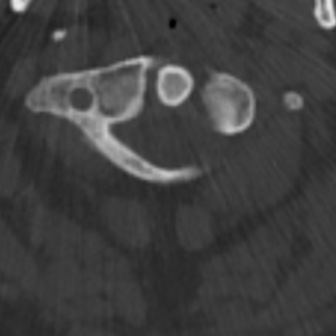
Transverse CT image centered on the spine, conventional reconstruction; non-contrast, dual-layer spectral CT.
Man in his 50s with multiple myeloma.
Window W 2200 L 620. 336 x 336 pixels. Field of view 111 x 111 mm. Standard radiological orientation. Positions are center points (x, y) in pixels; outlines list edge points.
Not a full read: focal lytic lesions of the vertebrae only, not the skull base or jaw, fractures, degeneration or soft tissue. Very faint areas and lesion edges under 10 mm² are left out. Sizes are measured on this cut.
Levels in the slice: C1 and C2.
Recorded lesions:
No lytic lesion is recorded on this cut.